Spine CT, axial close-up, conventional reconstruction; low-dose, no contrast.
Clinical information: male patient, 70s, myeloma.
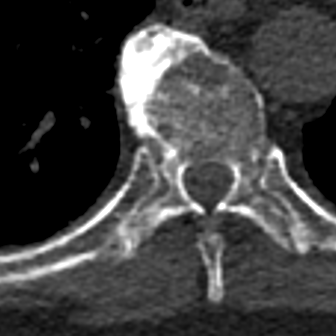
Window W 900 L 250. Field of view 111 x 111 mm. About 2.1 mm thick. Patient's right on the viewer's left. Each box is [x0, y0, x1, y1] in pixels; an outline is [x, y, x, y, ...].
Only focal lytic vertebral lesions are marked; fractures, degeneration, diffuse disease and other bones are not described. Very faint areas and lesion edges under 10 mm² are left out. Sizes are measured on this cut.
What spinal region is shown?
The slice lies in the thoracic spine.
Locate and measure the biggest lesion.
21 x 10 mm focal lytic lesion, outline [192, 55, 205, 58, 210, 64, 223, 67, 228, 79, 223, 84, 215, 84, 209, 89, 191, 78, 183, 78, 179, 75, 170, 81, 164, 80, 167, 73]; about 60 HU inside.
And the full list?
6 x 4 mm focal lytic lesion, at [158, 123, 172, 139].
21 x 10 mm focal lytic lesion, outline [192, 55, 205, 58, 210, 64, 223, 67, 228, 79, 223, 84, 215, 84, 209, 89, 191, 78, 183, 78, 179, 75, 170, 81, 164, 80, 167, 73]; about 60 HU inside.